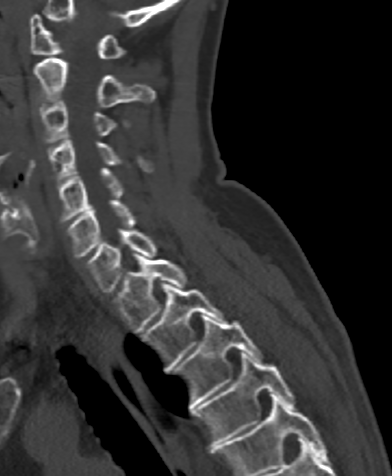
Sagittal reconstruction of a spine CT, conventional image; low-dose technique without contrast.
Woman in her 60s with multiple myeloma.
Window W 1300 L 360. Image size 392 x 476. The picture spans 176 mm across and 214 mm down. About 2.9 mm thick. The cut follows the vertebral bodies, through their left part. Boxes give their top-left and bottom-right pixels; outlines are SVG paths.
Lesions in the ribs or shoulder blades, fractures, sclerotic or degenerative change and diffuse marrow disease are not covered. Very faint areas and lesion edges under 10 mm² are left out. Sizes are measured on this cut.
The image shows C1 to T6.
Recorded lesions:
Focal osteolytic lesion, 5 x 4 mm, at x1=105 y1=84 x2=114 y2=93. Focal osteolytic lesion, 7 x 5 mm, at x1=49 y1=112 x2=63 y2=122. Focal osteolytic lesion, 8 x 5 mm, at x1=129 y1=307 x2=141 y2=324. 11 x 7 mm focal osteolytic lesion, at x1=161 y1=336 x2=180 y2=356.
In all, four focal osteolytic lesions on this image. The largest measures 11 x 7 mm.